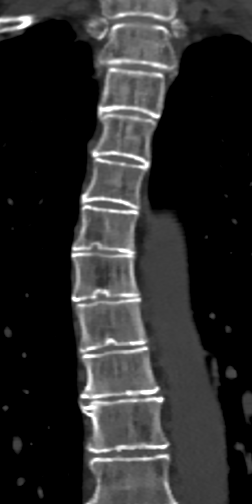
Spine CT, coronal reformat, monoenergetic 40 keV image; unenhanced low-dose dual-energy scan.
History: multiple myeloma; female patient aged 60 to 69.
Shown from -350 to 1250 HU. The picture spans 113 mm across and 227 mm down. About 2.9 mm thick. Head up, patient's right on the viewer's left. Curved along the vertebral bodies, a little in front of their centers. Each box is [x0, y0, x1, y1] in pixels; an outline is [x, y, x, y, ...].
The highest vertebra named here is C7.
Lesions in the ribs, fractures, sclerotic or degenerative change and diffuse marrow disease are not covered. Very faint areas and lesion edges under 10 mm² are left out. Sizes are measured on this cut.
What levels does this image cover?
Levels shown: C7 to T10.
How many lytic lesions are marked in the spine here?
Eleven lytic lesions.
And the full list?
- Lytic lesion, 7 mm, at [106, 44, 120, 56].
- Lytic lesion, 8 mm, at [159, 47, 172, 64].
- Lytic lesion, 4 mm, seen as 2 separate areas, of which the first was measured, [128, 78, 136, 86] and [128, 91, 133, 103].
- Lytic lesion, 13 mm, at [147, 81, 158, 109].
- Lytic lesion, 9 mm, at [120, 176, 127, 196].
- Lytic lesion, 8 mm, at [85, 228, 101, 241].
- Lytic lesion, 11 mm, at [95, 264, 112, 287].
- Lytic lesion, 15 mm, at [87, 310, 115, 339].
- Lytic lesion, 8 mm, at [100, 364, 114, 377].
- Lytic lesion, 12 mm, at [132, 421, 151, 441].
- Lytic lesion, 11 mm, at [101, 467, 124, 485].